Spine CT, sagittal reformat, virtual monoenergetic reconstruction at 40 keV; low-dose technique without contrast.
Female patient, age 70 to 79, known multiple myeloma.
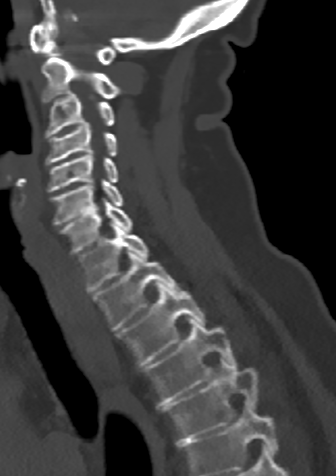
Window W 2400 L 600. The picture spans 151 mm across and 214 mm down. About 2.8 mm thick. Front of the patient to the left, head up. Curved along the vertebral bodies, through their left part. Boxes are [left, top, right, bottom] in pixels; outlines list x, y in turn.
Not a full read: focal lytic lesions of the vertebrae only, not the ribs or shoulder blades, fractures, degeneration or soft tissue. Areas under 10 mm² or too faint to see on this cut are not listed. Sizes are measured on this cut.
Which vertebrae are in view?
The image shows C1 to T7.
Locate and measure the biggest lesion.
Osteolytic lesion, 0.5 x 0.4 cm, at [56, 107, 65, 117].